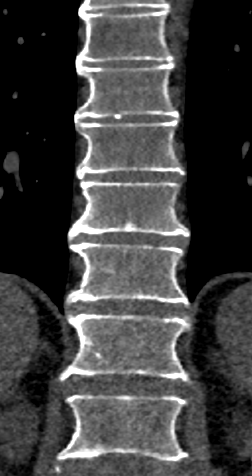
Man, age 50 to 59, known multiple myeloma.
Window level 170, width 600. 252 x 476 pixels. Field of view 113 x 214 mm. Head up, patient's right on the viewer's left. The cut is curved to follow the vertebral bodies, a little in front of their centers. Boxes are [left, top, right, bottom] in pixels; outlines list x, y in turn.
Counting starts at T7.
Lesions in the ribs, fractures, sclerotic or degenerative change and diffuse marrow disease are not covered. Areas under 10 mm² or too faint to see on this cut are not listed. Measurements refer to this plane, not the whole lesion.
Coronal reconstruction of a spine CT, conventional image; low-dose technique without contrast.
The image shows T7 to L2.
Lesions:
- 24 by 14 mm focal lytic lesion, at [90, 19, 138, 51].